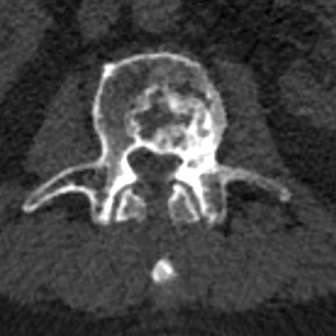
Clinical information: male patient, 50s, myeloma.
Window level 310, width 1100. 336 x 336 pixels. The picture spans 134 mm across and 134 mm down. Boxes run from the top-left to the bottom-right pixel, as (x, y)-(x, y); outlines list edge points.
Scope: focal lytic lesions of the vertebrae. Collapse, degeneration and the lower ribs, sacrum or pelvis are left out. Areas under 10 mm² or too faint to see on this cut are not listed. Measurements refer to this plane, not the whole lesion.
Axial CT of the spine, zoomed in, conventional reconstruction; low-dose technique without contrast.
The slice lies in the lumbar spine.
Findings:
Focal lytic lesion, 14 mm, in 2 parts (size of the first), outline (156, 105) (160, 107) (162, 115) (168, 116) (147, 138) (141, 134) (144, 126) (137, 119) (137, 115) (150, 110) and (178, 83)-(204, 99); mean about 40 HU.
In all, one focal lytic lesion on this image.